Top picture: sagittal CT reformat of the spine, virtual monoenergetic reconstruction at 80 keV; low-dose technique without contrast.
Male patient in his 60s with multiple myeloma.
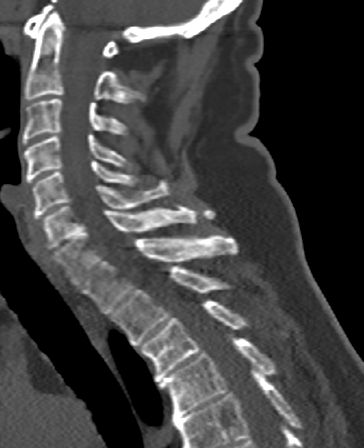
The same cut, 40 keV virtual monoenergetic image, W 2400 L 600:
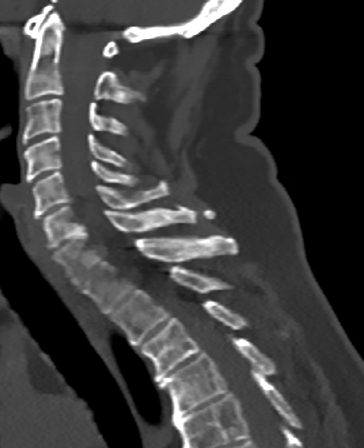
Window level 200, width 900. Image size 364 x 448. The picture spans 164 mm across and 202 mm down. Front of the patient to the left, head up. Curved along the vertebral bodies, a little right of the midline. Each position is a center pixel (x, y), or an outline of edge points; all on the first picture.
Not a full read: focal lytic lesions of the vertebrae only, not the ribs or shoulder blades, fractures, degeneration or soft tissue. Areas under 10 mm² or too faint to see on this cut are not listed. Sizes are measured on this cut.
Vertebrae in view: C1 to T6.
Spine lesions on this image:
- 11 by 5 mm osteolytic lesion, at center (46, 61).
- 6 by 4 mm osteolytic lesion, at center (137, 328).
- 7 by 4 mm osteolytic lesion, at center (156, 348).
- 4 by 3 mm osteolytic lesion, at center (186, 345).
- Partly shown osteolytic lesion, at center (203, 437).